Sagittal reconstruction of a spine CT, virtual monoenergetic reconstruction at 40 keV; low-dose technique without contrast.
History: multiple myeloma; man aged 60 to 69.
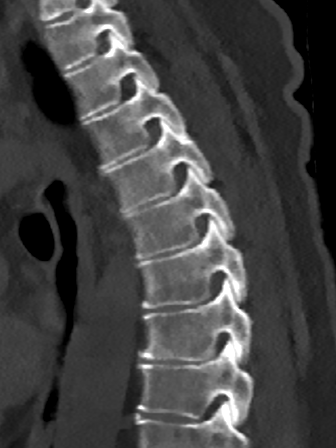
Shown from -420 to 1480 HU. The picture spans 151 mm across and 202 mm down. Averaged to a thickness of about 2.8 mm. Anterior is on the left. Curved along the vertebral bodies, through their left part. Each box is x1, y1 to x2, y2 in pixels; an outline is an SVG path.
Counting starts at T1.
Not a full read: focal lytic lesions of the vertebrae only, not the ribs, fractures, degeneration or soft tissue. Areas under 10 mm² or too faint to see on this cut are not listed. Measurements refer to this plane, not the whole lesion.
Levels shown: T1 to T10.
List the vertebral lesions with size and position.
No lytic lesion is recorded on this cut.